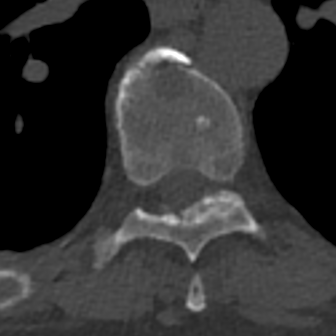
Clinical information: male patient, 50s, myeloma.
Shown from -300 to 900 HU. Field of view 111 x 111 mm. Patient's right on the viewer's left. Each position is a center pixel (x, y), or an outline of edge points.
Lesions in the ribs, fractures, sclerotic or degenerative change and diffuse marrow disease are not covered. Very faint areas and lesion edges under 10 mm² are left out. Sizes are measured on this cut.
Transverse CT image centered on the spine, monoenergetic 80 keV image; low-dose technique without contrast.
The slice lies in the thoracic spine.
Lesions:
Osteolytic lesion, 14 mm, at center (173, 80). Osteolytic lesion, 6 mm, at center (221, 166).
Total: two osteolytic lesions. The largest measures 14 mm.